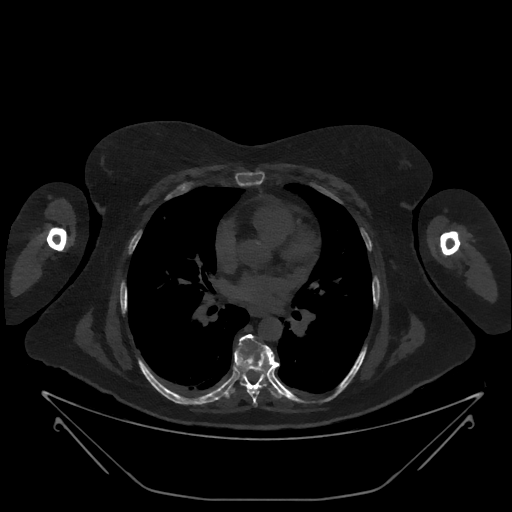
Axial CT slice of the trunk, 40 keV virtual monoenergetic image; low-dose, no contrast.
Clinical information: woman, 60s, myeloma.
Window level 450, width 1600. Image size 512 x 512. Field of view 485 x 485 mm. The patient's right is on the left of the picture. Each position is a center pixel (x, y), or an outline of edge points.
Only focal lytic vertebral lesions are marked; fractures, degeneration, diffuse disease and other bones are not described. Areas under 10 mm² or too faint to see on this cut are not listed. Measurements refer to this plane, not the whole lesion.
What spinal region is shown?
Region: thoracic spine.
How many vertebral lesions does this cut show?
No lytic lesion was outlined on this cut.